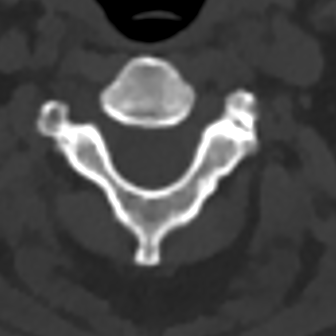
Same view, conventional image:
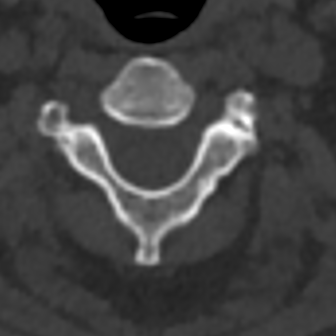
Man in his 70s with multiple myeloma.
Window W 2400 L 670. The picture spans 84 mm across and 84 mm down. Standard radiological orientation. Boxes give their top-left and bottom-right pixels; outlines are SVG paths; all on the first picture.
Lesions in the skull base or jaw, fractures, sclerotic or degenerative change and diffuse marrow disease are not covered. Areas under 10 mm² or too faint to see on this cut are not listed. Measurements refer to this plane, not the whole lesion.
Top picture: spine CT, axial close-up, virtual monoenergetic reconstruction at 40 keV; non-contrast, dual-layer spectral CT.
This is C2.
Vertebra: x1=38 y1=56 x2=256 y2=264.
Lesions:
No focal lytic lesion is marked on this image.